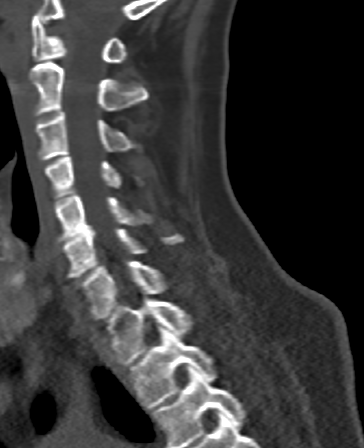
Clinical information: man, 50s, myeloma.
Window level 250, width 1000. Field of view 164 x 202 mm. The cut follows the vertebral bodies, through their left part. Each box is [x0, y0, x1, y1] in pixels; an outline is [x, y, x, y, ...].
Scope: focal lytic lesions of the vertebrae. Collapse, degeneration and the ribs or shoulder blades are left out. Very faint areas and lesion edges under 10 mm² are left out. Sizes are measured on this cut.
Spine CT, sagittal reformat, conventional image; low-dose technique without contrast.
Levels shown: C1 to T4.
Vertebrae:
C1: [32, 15, 125, 63]
C2: [30, 63, 148, 112]
C3: [37, 111, 134, 159]
C4: [45, 156, 120, 196]
C5: [56, 195, 151, 238]
C6: [65, 228, 183, 275]
C7: [82, 262, 166, 318]
T1: [108, 300, 191, 364]
T2: [130, 328, 216, 408]
T3: [154, 368, 244, 447]
T4: [193, 413, 259, 447]
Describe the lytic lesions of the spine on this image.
| Finding | Size | Location |
|---|---|---|
| focal lytic lesion | 9 x 5 mm | [115, 314, 129, 331] |